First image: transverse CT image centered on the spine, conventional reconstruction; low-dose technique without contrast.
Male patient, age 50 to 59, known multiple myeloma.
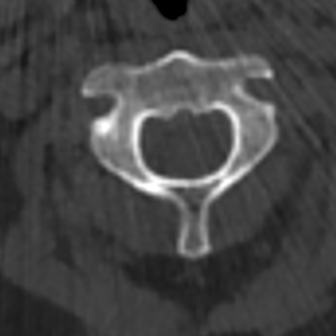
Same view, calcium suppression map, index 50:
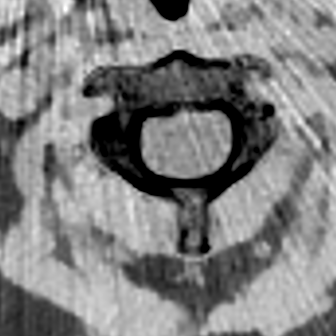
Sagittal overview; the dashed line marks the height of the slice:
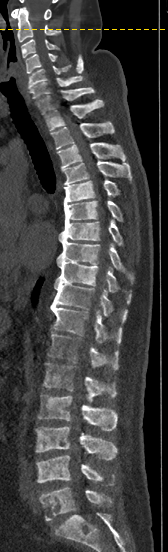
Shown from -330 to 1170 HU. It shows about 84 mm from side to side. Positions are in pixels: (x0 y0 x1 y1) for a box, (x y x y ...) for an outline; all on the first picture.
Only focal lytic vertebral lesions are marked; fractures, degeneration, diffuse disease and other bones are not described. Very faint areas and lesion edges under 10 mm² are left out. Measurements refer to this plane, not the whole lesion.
This is C2.
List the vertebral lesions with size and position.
No lytic lesion was outlined on this cut.